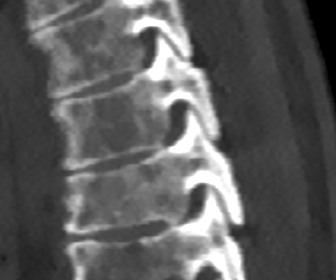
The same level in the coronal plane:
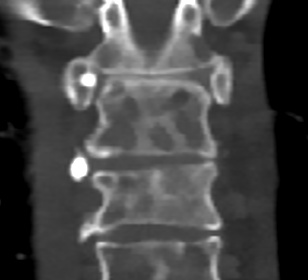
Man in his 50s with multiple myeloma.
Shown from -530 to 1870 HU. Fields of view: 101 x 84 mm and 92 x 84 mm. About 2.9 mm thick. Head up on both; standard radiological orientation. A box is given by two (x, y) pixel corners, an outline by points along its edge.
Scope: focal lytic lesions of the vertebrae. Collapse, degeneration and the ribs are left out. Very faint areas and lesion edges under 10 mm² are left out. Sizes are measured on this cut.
Sagittal and coronal CT close-ups of one vertebra, virtual monoenergetic reconstruction at 40 keV; low-dose technique without contrast.
Thoracic spine.
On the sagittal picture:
Focal lytic lesion, 19 by 14 mm, outline (88, 20) (103, 21) (103, 31) (95, 42) (85, 45) (85, 52) (107, 55) (105, 60) (111, 60) (112, 63) (108, 69) (94, 61) (91, 64) (90, 75) (83, 75) (85, 67) (82, 57) (74, 55) (69, 45) (57, 34) (62, 28) (74, 28). 18 by 14 mm focal lytic lesion, seen as 2 separate areas, of which the first was measured, (91, 95)-(141, 151) and outline (142, 110) (149, 110) (151, 120) (161, 123) (165, 128) (163, 133) (157, 133) (152, 137) (152, 142) (149, 142) (146, 136) (146, 125) (140, 115). 6 by 3 mm focal lytic lesion, at (139, 164)-(152, 180). 4 by 3 mm focal lytic lesion, at (156, 194)-(167, 205). Focal lytic lesion, partly visible, at (86, 242)-(147, 279).
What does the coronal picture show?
4 by 4 mm focal lytic lesion, at (100, 54)-(112, 67). 5 by 3 mm focal lytic lesion, at (195, 44)-(206, 59). Focal lytic lesion, 17 by 10 mm, at (100, 96)-(140, 149). Focal lytic lesion, 18 by 10 mm, seen as 2 separate areas, of which the first was measured, (164, 90)-(203, 147) and (150, 126)-(171, 149). Focal lytic lesion, 7 by 4 mm, at (103, 206)-(124, 223). 8 by 3 mm focal lytic lesion, at (119, 176)-(144, 187). Focal lytic lesion, partly visible, seen as 2 separate areas, (103, 248)-(152, 279) and (166, 246)-(209, 279).
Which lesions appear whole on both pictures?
The lesion at (57, 20)-(112, 75) (sagittal) is the one at (195, 44)-(206, 59) (coronal): 17 mm front to back, 3 mm side to side, 17 mm tall.